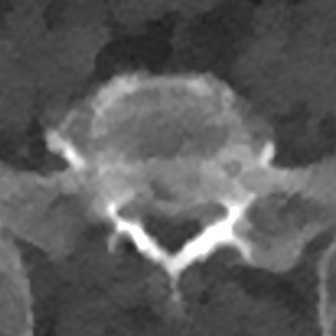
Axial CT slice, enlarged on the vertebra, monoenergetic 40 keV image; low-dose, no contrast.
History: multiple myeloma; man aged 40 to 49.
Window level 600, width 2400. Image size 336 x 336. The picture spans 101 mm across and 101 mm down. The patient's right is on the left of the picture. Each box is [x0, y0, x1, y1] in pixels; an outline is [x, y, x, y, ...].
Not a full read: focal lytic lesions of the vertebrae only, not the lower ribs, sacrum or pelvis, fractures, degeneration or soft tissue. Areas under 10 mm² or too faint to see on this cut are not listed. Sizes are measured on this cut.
Lumbar spine.
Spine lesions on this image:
No focal lytic lesion is marked on this image.